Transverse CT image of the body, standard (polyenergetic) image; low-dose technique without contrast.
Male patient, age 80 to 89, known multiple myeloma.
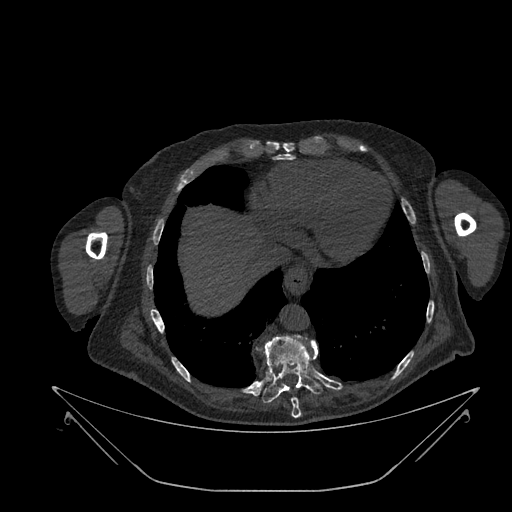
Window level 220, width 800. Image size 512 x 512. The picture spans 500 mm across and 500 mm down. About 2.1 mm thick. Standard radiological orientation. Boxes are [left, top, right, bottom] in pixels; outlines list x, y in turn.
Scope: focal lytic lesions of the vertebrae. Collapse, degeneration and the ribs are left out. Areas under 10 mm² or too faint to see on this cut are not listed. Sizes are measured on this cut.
Region: thoracic spine.
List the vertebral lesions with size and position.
- 13 by 9 mm focal osteolytic lesion, in 3 parts (size of the first), [273, 364, 282, 375], [269, 353, 276, 363] and [277, 340, 284, 345].
- 6 by 3 mm focal osteolytic lesion, at [277, 380, 279, 385].
- 8 by 4 mm focal osteolytic lesion, at [290, 364, 296, 368].